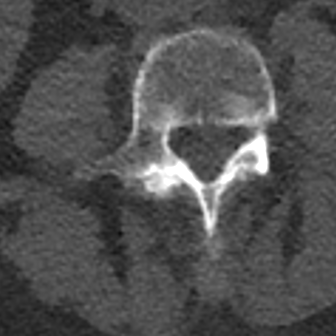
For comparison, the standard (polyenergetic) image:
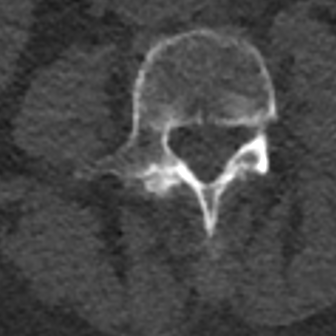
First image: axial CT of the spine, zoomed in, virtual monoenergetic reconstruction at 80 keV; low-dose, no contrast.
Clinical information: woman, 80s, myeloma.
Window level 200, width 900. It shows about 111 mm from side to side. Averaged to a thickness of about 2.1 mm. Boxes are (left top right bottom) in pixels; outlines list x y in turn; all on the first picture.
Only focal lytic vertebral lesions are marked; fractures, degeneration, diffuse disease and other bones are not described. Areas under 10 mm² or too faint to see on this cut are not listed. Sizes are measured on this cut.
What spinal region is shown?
Region: lumbar spine.
Levels in the slice: L3 and L4.
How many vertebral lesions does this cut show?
No lytic lesion is recorded on this cut.